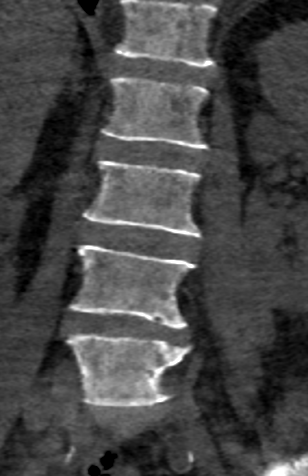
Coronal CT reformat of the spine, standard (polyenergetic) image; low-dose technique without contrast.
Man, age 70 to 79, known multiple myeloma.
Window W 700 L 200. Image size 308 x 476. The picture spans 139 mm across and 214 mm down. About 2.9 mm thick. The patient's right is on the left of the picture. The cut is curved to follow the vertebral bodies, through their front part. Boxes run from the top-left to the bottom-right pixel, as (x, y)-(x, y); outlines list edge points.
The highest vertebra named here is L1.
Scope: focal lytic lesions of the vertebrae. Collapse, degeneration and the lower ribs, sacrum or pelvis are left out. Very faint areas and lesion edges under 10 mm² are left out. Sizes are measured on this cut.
The image shows L1 to L5.
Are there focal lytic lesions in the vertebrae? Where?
13 x 8 mm focal osteolytic lesion, at (95, 254)-(112, 280); mean about 90 HU.
Total: one focal osteolytic lesion.